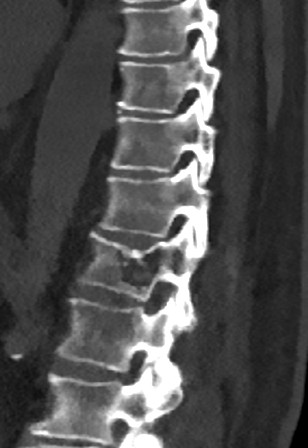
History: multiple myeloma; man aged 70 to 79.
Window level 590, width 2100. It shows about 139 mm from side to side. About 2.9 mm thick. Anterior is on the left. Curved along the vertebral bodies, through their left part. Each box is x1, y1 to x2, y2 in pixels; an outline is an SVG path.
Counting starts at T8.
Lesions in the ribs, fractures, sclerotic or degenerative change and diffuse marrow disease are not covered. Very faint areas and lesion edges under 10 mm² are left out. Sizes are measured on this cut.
Sagittal reconstruction of a spine CT, monoenergetic 40 keV image; unenhanced low-dose dual-energy scan.
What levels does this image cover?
Levels shown: T8 to L3.
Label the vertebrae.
T8: x1=117 y1=0 x2=218 y2=59; T9: x1=117 y1=38 x2=221 y2=118; T10: x1=111 y1=99 x2=214 y2=183; T11: x1=100 y1=159 x2=208 y2=255; T12: x1=79 y1=221 x2=199 y2=323; L1: x1=59 y1=297 x2=185 y2=377; L2: x1=31 y1=365 x2=181 y2=447; L3: x1=39 y1=432 x2=156 y2=447
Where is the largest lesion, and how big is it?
- 29 mm lytic lesion, outline M156 249L169 253L174 250L179 251L181 259L177 263L175 270L173 268L174 263L169 255L158 262V270L151 276L148 286L131 285L122 279V267L127 266L129 260H135L140 266L144 267L148 264L144 261L146 254H151Z.